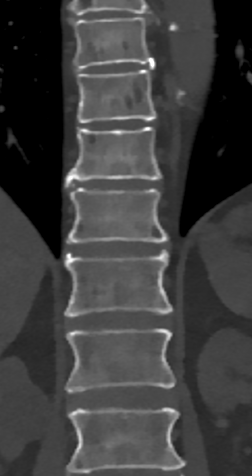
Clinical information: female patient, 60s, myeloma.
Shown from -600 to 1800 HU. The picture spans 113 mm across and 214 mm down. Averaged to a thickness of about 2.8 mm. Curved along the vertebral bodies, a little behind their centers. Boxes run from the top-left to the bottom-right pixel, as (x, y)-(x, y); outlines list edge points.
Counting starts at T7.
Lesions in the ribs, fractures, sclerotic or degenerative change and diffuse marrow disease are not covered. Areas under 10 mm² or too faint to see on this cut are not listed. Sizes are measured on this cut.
Coronal reconstruction of a spine CT, virtual monoenergetic reconstruction at 40 keV; unenhanced low-dose dual-energy scan.
The image shows T7 to L2.
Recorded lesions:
Partly shown focal osteolytic lesion, at (79, 0)-(90, 7).
8 mm focal osteolytic lesion, at (87, 43)-(97, 59).
12 mm focal osteolytic lesion, at (125, 83)-(142, 109).
5 mm focal osteolytic lesion, at (152, 228)-(160, 237).
7 mm focal osteolytic lesion, at (79, 272)-(88, 287).